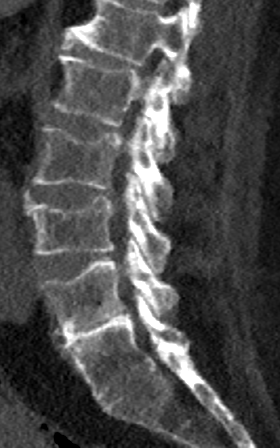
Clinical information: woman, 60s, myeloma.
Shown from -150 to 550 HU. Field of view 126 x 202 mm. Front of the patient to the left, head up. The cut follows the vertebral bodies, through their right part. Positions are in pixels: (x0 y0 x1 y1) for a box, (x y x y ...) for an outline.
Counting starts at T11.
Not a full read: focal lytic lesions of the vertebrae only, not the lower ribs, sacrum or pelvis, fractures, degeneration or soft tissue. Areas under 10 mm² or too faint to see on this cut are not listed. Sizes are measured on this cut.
Sagittal reconstruction of a spine CT, 80 keV virtual monoenergetic image; low-dose technique without contrast.
The image shows T11 to L5.
Lesions:
Focal lytic lesion, 8 x 4 mm, at (170 31 180 47). Focal lytic lesion, 21 x 14 mm, at (61 277 102 316).
Total: two focal lytic lesions. Largest: 21 x 14 mm.